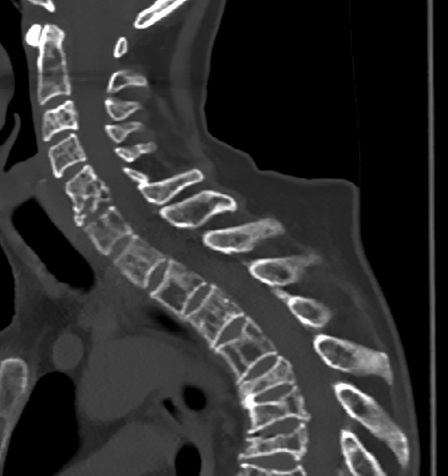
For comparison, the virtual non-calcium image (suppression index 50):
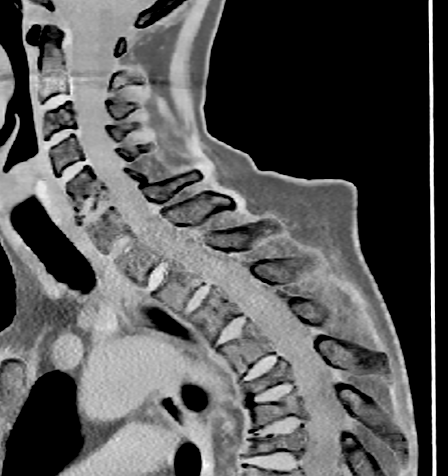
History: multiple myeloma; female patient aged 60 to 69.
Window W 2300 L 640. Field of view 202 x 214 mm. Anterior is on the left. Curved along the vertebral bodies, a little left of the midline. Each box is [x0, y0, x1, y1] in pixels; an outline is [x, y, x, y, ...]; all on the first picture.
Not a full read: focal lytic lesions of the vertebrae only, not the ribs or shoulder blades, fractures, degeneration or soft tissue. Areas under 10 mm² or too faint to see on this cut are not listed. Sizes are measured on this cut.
First image: sagittal CT reformat of the spine, virtual monoenergetic reconstruction at 40 keV; non-contrast, dual-layer spectral CT.
The image shows C1 to T8.
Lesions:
- 1.0 x 0.6 cm lytic lesion, in 2 parts (size of the first), [44, 49, 61, 67] and [42, 69, 60, 79].
- 1.2 x 0.8 cm lytic lesion, in 2 parts (size of the first), [95, 221, 115, 246] and [109, 213, 124, 229].
- 0.7 x 0.4 cm lytic lesion, at [194, 205, 206, 216].
- 1.2 x 0.9 cm lytic lesion, at [161, 283, 184, 309].
- 0.7 x 0.4 cm lytic lesion, at [206, 314, 221, 322].
- 1.7 x 1.2 cm lytic lesion, outline [246, 344, 255, 345, 260, 350, 260, 354, 254, 359, 245, 360, 240, 353, 239, 360, 245, 367, 243, 371, 241, 371, 224, 349, 227, 346, 239, 349].
- 0.6 x 0.2 cm lytic lesion, at [256, 381, 266, 388].
- 0.5 x 0.3 cm lytic lesion, at [289, 401, 296, 411].
- 0.6 x 0.5 cm lytic lesion, at [287, 437, 297, 448].